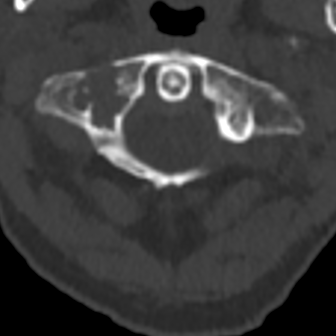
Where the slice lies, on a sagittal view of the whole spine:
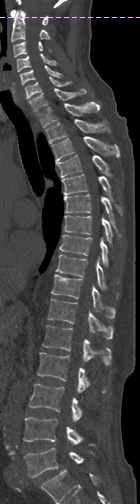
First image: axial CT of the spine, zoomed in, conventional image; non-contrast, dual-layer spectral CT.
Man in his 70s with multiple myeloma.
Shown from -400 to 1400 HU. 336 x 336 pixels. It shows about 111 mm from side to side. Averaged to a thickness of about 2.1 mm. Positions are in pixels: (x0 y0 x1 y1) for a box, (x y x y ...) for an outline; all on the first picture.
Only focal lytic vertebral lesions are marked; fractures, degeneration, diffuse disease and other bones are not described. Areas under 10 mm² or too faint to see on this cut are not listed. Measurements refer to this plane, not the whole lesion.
The slice cuts parts of C1 and C2.
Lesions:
[{"label": "focal osteolytic lesion", "size": "20 x 14 mm", "location": "(79 66 124 124)"}]